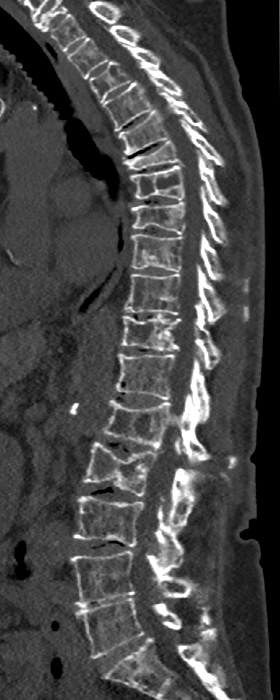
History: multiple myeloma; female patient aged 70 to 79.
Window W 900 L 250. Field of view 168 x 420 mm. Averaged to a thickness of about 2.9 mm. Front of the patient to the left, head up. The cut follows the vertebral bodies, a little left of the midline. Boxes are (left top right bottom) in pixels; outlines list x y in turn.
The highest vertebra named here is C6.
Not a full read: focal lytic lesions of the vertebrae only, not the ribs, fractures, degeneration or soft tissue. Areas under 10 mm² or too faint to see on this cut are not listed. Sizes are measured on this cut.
Spine CT, sagittal reformat, conventional image; unenhanced low-dose dual-energy scan.
Levels shown: C6 to L5.
Vertebrae:
C6: (23 0 48 19)
C7: (35 0 66 31)
T1: (52 1 119 51)
T2: (68 25 137 77)
T3: (89 47 160 102)
T4: (102 66 182 130)
T5: (118 94 206 154)
T6: (123 121 223 169)
T7: (131 158 225 204)
T8: (132 189 225 242)
T9: (133 234 220 278)
T10: (125 267 221 321)
T11: (122 305 218 368)
T12: (115 354 208 421)
L1: (104 396 236 467)
L2: (83 441 195 530)
L3: (74 496 182 572)
L4: (71 551 207 607)
L5: (76 598 208 657)
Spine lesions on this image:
Partly shown osteolytic lesion, at (30 0 39 7).
5 x 4 mm osteolytic lesion, at (58 34 64 41).
8 x 4 mm osteolytic lesion, in 2 parts (size of the first), (84 55 96 64) and (79 63 86 71).
11 x 8 mm osteolytic lesion, at (93 80 109 95).
8 x 4 mm osteolytic lesion, at (110 66 117 77).
14 x 7 mm osteolytic lesion, at (107 101 123 122).
6 x 4 mm osteolytic lesion, at (130 90 136 98).
24 x 11 mm osteolytic lesion, at (140 175 178 194).
17 x 8 mm osteolytic lesion, at (141 210 168 222).
5 x 3 mm osteolytic lesion, at (138 241 143 249).
6 x 3 mm osteolytic lesion, in 2 parts (size of the first), (172 247 176 255) and (174 257 178 263).
18 x 6 mm osteolytic lesion, in 2 parts (size of the first), (133 277 143 305) and (170 277 176 294).
16 x 11 mm osteolytic lesion, at (128 322 153 341).
17 x 11 mm osteolytic lesion, in 2 parts (size of the first), (133 413 153 440) and (110 410 129 433).
18 x 12 mm osteolytic lesion, in 2 parts (size of the first), (94 448 114 477) and (120 461 137 477).
20 x 11 mm osteolytic lesion, in 4 parts (size of the first), outline (89 502 96 503 99 507 101 505 104 505 104 510 90 523 90 533 88 534 84 527 83 515 86 512 84 509), (123 510 132 523), (125 526 131 535) and (94 528 98 535).
17 x 9 mm osteolytic lesion, in 2 parts (size of the first), (103 577 129 592) and (78 559 93 589).
11 x 5 mm osteolytic lesion, at (167 583 184 591).
10 x 6 mm osteolytic lesion, in 2 parts (size of the first), (88 613 98 629) and (94 637 98 647).